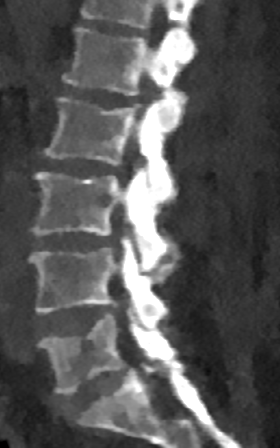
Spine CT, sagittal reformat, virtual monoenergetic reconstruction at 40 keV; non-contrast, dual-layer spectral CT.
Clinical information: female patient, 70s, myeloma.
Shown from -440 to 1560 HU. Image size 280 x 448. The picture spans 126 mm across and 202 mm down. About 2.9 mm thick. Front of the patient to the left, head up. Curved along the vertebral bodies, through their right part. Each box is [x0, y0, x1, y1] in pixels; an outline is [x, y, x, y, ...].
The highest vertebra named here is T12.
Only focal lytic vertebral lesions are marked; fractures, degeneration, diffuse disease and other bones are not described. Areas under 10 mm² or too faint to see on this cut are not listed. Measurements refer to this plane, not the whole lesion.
The image shows T12 to L5.
Spine lesions on this image:
8 x 6 mm focal lytic lesion, at [95, 188, 108, 205]. 10 x 6 mm focal lytic lesion, at [78, 340, 93, 356].
Summary: two focal lytic lesions.